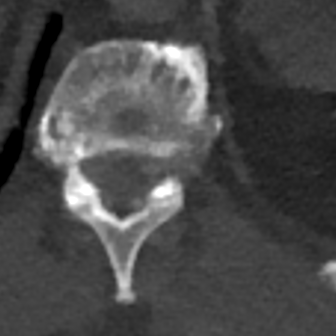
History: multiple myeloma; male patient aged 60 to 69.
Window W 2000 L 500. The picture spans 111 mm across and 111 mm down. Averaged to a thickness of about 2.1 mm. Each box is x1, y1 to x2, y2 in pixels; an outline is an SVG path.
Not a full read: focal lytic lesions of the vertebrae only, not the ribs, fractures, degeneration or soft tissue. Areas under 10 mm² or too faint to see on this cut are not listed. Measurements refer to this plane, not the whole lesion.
Axial CT of the spine, zoomed in, monoenergetic 40 keV image; low-dose technique without contrast.
Region: thoracic spine.
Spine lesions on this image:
- Lytic lesion, 7 x 3 mm, at x1=48 y1=118 x2=59 y2=138.
- Lytic lesion, 7 x 4 mm, seen as 2 separate areas, of which the first was measured, x1=122 y1=53 x2=136 y2=73 and x1=152 y1=62 x2=165 y2=80.